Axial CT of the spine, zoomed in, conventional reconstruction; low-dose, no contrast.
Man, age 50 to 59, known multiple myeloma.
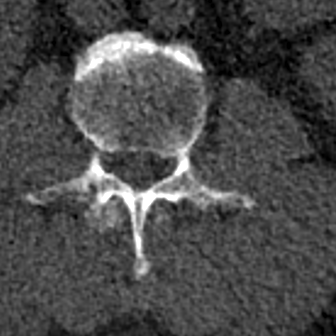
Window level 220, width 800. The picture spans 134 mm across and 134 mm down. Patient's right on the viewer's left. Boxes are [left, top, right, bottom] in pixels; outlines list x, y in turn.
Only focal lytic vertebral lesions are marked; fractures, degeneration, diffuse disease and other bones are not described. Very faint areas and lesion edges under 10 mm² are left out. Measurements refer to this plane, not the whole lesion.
Region: lumbar spine.
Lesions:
No focal lytic lesion is marked on this image.